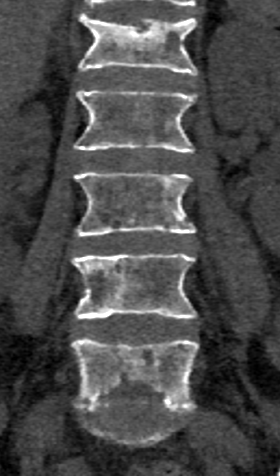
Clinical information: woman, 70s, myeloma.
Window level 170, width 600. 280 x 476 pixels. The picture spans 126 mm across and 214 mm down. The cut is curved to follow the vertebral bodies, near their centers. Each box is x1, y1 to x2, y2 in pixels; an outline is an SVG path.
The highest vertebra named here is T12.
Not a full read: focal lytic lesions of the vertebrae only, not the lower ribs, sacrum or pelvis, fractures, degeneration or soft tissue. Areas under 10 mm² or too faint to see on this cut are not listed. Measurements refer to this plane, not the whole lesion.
Coronal CT reformat of the spine, conventional reconstruction; low-dose technique without contrast.
The image shows T12 to L5.
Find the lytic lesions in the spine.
[{"label": "lytic lesion", "size": "10 x 6 mm", "location": "x1=165 y1=32 x2=179 y2=51"},
{"label": "lytic lesion", "size": "6 x 3 mm", "location": "x1=99 y1=213 x2=107 y2=223"},
{"label": "lytic lesion", "size": "14 x 10 mm", "location": "outline M96 273L103 274L105 280L112 286L107 291L108 294L100 301L94 303L91 300V287L95 283L93 275Z"},
{"label": "lytic lesion", "size": "22 x 11 mm", "location": "outline M122 373H124L130 381H140L150 386L157 392V395L131 397L111 393L109 390L121 383L120 376Z"},
{"label": "lytic lesion", "size": "10 x 7 mm", "location": "in 2 parts (size of the first), x1=160 y1=356 x2=178 y2=372 and x1=143 y1=355 x2=153 y2=364"}]